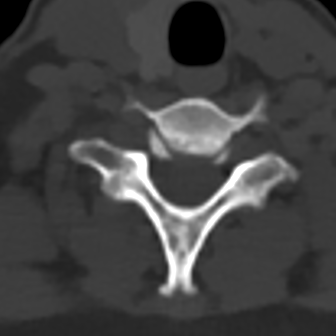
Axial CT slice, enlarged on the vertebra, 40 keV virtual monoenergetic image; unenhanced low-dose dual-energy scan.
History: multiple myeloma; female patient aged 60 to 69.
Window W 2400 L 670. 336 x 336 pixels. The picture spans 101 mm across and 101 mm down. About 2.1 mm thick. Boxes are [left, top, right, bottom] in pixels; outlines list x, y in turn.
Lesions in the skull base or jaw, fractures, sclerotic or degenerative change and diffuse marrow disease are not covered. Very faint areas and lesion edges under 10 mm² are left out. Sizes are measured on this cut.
The slice lies in the cervical spine.
Recorded lesions:
No lytic lesion is recorded on this cut.